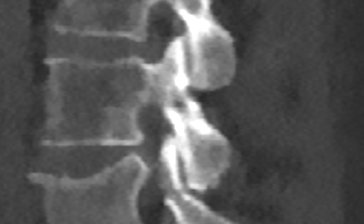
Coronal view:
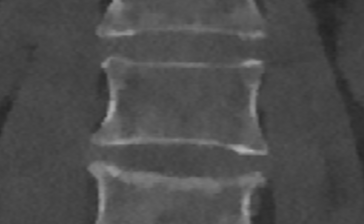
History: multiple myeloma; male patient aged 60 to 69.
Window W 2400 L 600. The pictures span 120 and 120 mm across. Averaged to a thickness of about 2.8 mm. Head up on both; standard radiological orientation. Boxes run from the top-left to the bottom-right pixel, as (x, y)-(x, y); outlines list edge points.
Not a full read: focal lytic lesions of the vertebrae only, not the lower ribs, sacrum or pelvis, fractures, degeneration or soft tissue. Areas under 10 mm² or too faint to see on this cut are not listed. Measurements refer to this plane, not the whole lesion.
Sagittal and coronal CT close-ups of one vertebra, 40 keV virtual monoenergetic image; low-dose technique without contrast.
The pictures show the lumbar spine.
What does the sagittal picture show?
Partly shown focal osteolytic lesion, outline (111, 0) (116, 0) (115, 2) (119, 4) (130, 5) (125, 10) (127, 16) (124, 24) (116, 25) (118, 30) (108, 30) (102, 26) (101, 19) (93, 18) (93, 15) (106, 14) (115, 2).
16 x 10 mm focal osteolytic lesion, outline (99, 73) (115, 75) (109, 84) (117, 93) (114, 100) (109, 100) (105, 106) (101, 106) (99, 102) (99, 108) (96, 111) (100, 116) (93, 117) (89, 110) (85, 110) (85, 107) (92, 105) (86, 105) (85, 102) (93, 100) (98, 95) (90, 81).
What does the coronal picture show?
- Partly shown focal osteolytic lesion, at (219, 0)-(235, 10).
- 15 x 7 mm focal osteolytic lesion, at (119, 72)-(140, 116).
- 11 x 7 mm focal osteolytic lesion, at (228, 79)-(249, 109).
- Partly shown focal osteolytic lesion, at (156, 215)-(186, 223).
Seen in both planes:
Sagittal (85, 73)-(117, 117) matches coronal (119, 72)-(140, 116); AP 11 mm, transverse 7 mm, craniocaudal 15 mm.